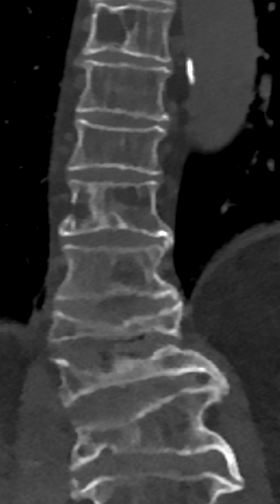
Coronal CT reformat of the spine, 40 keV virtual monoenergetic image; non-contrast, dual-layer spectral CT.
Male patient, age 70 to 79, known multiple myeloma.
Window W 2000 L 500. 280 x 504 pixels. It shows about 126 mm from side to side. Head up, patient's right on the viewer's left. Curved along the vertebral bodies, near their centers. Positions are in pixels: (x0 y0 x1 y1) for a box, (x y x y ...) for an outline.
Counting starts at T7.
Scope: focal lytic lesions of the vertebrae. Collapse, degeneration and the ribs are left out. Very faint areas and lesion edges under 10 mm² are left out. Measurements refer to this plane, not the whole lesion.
Vertebrae in view: T7 to L3.
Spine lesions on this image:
| Finding | Size | Location |
|---|---|---|
| focal osteolytic lesion | 26 mm | outline (102 9 115 15 121 15 125 10 143 11 146 15 146 30 144 32 146 43 143 46 138 44 137 23 119 46 116 46 114 41 99 43 96 35 97 15) |
| focal osteolytic lesion | 15 mm | seen as 3 separate areas, of which the first was measured, (92 68 104 100), (147 72 157 86) and (108 93 115 105) |
| focal osteolytic lesion | 19 mm | outline (142 136 145 136 146 140 141 147 141 151 136 154 139 157 136 164 112 160 112 153 116 148 122 149 126 141 128 141 132 144 131 148 134 150 136 144 140 142 138 138) |
| focal osteolytic lesion | 16 mm | outline (81 189 84 190 87 195 87 208 90 212 88 215 89 218 77 224 77 221 73 218 73 208) |
| focal osteolytic lesion | 28 mm | outline (130 186 135 189 139 196 142 195 143 190 148 191 150 198 148 214 157 222 154 230 139 227 125 219 123 212 128 207 120 201 113 198 108 201 105 200 106 190) |
| focal osteolytic lesion | 17 mm | outline (124 257 140 267 144 272 143 287 139 285 132 286 122 283 120 280 110 279 113 266) |
| focal osteolytic lesion | 8 mm | (66 375 80 389) |
| focal osteolytic lesion | 8 mm | (164 355 180 365) |
| focal osteolytic lesion | 13 mm | (91 431 120 442) |
| focal osteolytic lesion | 19 mm | outline (173 403 182 412 187 414 189 425 184 430 174 430 172 432 172 438 175 442 168 444 162 434 162 427 160 425 162 414 160 410 164 406 172 405) |
| focal osteolytic lesion | partly visible | outline (198 481 204 481 207 486 209 495 207 502 199 500 191 487 186 497 190 502 199 503 137 503 141 498 137 495 133 495 127 503 109 503 111 498 117 501 121 500 130 489 141 488 145 484 184 482 191 485) |